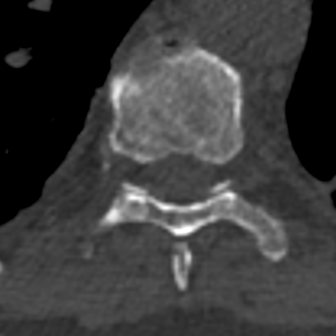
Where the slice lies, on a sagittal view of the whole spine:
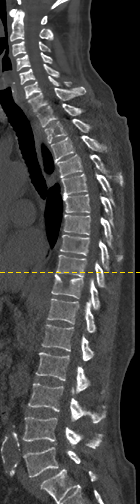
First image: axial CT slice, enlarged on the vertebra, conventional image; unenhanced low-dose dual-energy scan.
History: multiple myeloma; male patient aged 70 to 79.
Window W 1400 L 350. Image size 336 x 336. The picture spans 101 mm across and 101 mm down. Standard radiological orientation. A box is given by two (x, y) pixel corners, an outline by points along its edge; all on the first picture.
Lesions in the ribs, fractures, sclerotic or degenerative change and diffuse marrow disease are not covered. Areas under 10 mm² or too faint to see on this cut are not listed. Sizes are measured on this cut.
The slice cuts parts of T8 and T9.
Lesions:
No lytic lesion was outlined on this cut.